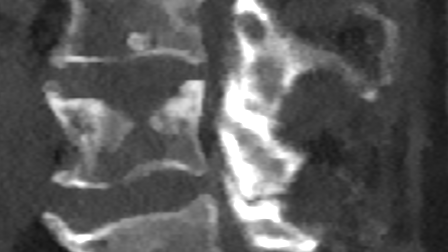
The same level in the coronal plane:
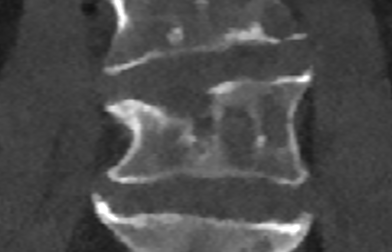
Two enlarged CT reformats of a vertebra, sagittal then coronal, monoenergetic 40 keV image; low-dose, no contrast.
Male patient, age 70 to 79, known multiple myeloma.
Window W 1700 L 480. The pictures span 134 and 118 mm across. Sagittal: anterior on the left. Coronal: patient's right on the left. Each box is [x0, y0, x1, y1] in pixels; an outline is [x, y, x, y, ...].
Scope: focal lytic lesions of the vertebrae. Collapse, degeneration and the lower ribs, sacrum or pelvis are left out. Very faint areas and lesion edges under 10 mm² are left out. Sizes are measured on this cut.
Region: lumbar spine.
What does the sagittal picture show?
- Osteolytic lesion, partly visible, at [82, 0, 139, 55].
- Osteolytic lesion, 5 by 3 mm, at [182, 9, 197, 21].
- Osteolytic lesion, 6 by 3 mm, at [72, 117, 89, 129].
- Osteolytic lesion, 25 by 14 mm, outline [139, 120, 146, 121, 160, 134, 174, 135, 173, 139, 165, 142, 165, 154, 161, 159, 141, 157, 119, 179, 112, 181, 100, 175, 102, 169, 98, 163, 98, 153, 101, 149, 115, 152].
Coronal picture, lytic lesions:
Osteolytic lesion, 10 by 8 mm, seen as 3 separate areas, of which the first was measured, [144, 22, 171, 50], [148, 0, 195, 14] and [209, 0, 224, 14].
Osteolytic lesion, 12 by 8 mm, at [261, 4, 299, 38].
Osteolytic lesion, 13 by 10 mm, seen as 2 separate areas, of which the first was measured, [144, 130, 185, 167] and [190, 108, 211, 136].
Osteolytic lesion, 19 by 9 mm, seen as 2 separate areas, of which the first was measured, [222, 106, 253, 167] and [261, 94, 286, 146].
Osteolytic lesion, partly visible, at [258, 240, 269, 251].